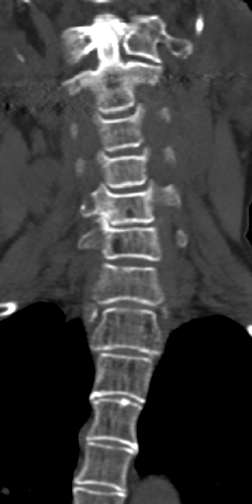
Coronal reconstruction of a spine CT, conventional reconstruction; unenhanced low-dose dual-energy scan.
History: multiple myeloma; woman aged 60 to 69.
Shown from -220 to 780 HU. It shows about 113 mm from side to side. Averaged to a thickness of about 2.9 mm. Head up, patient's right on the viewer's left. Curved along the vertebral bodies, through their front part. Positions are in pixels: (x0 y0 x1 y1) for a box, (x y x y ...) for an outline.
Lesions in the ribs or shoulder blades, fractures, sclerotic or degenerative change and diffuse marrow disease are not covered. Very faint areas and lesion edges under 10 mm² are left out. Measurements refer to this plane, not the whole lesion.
Vertebrae in view: C1 to T5.
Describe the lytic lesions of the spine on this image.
| Finding | Size | Location |
|---|---|---|
| focal osteolytic lesion | 7 mm | (106 75 118 87) |
| focal osteolytic lesion | 6 mm | (126 207 136 217) |
| focal osteolytic lesion | 9 mm | (111 234 124 253) |
| focal osteolytic lesion | 15 mm | (144 316 157 348) |
| focal osteolytic lesion | 9 mm | (117 362 133 372) |